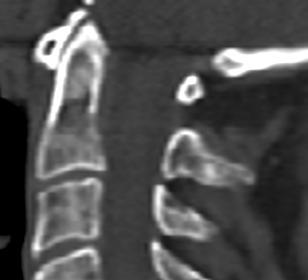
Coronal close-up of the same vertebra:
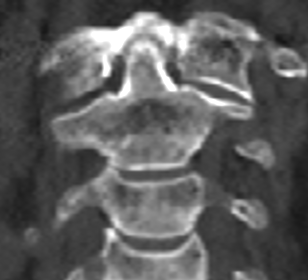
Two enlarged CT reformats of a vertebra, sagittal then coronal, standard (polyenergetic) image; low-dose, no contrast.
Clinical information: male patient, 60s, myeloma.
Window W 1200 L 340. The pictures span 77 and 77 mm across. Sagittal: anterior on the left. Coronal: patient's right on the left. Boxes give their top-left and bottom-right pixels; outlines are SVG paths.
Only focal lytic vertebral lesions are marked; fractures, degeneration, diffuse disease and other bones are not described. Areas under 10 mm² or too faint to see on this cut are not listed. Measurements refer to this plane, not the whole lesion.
Region: cervical spine.
The pictures are centered on C2. Neighbors in view: C1, C3 and C4.
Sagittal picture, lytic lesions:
- 11 mm focal lytic lesion, at x1=59 y1=93 x2=89 y2=126.
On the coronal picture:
20 mm focal lytic lesion, outline M147 101L164 102L183 116L150 122L142 129L132 128L116 138L107 137L104 132L113 127L128 106H138Z; attenuation near 80 HU.
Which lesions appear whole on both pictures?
The lesion at x1=59 y1=93 x2=89 y2=126 (sagittal) is the one at x1=104 y1=101 x2=183 y2=138 (coronal): 8 mm front to back, 20 mm side to side, 9 mm tall.